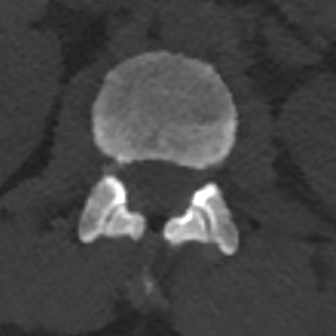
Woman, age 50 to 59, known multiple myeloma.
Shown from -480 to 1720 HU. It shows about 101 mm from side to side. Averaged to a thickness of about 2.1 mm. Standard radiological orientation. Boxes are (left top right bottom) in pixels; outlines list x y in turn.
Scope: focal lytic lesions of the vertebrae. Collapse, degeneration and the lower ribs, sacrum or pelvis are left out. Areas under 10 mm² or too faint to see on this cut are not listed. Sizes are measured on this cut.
Axial CT of the spine, zoomed in, monoenergetic 40 keV image; unenhanced low-dose dual-energy scan.
The slice lies in the lumbar spine.
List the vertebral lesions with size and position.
No lytic lesion is recorded on this cut.